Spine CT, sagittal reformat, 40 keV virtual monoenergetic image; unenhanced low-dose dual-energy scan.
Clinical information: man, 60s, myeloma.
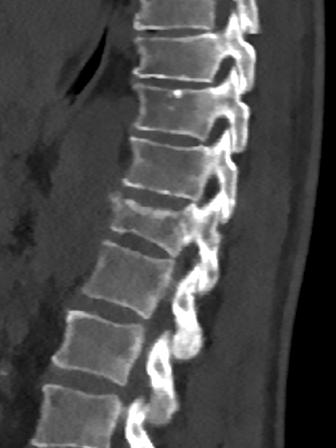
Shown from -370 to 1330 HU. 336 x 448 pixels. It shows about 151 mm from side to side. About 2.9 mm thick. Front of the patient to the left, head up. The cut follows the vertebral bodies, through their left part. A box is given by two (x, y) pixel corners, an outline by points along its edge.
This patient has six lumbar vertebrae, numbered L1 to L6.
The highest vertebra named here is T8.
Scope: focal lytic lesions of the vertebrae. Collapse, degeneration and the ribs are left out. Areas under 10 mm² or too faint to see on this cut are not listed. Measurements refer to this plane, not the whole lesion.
The image shows T8 to L3.
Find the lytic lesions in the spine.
No lytic lesion was outlined on this cut.